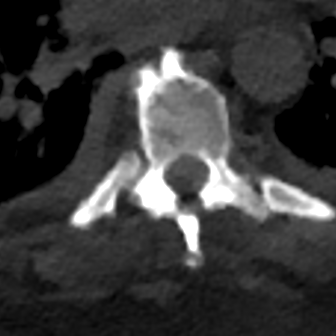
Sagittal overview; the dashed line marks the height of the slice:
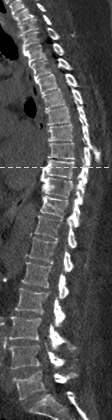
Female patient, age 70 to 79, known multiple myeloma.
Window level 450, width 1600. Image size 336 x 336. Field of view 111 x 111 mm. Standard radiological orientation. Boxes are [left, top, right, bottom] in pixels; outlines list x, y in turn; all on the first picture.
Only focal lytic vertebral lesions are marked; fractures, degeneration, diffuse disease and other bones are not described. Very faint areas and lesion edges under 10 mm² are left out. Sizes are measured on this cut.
First image: axial CT of the spine, zoomed in, monoenergetic 40 keV image; unenhanced low-dose dual-energy scan.
The slice cuts parts of T7 and T8.
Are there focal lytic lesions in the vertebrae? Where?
11 mm lytic lesion, outline [167, 127, 170, 127, 176, 135, 183, 137, 182, 140, 175, 142, 175, 146, 150, 131].
In all, one lytic lesion on this image.